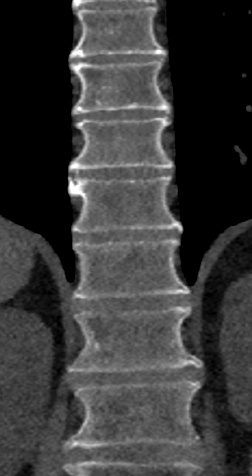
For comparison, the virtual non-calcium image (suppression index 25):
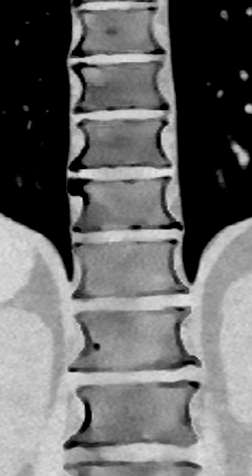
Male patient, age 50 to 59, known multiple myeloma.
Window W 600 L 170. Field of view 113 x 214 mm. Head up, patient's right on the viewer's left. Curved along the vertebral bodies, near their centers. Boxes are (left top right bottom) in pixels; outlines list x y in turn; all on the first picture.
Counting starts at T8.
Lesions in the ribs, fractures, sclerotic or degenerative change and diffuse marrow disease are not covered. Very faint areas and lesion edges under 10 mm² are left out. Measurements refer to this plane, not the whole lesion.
Top picture: coronal CT reformat of the spine, monoenergetic 120 keV image; low-dose, no contrast.
Levels shown: T8 to L3.
Spine lesions on this image:
0.8 x 0.5 cm lytic lesion, at (83 69 101 80). Lytic lesion, partly shown, at (155 471 177 475).
Summary: two lytic lesions.